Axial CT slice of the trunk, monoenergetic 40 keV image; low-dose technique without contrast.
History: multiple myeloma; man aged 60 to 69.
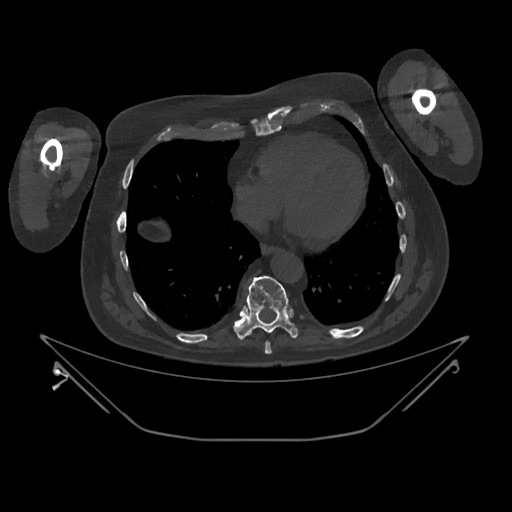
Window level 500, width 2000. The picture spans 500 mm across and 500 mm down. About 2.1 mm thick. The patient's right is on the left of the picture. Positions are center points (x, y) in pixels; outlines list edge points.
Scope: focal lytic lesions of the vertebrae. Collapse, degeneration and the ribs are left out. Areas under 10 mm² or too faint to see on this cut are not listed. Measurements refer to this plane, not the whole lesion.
The slice lies in the thoracic spine.
The slice cuts parts of T9 and T10.
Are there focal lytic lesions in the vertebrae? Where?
Focal osteolytic lesion, 0.5 x 0.4 cm, at center (252, 289). Focal osteolytic lesion, 2.4 x 1.4 cm, in 4 parts (size of the first), center (267, 287), center (260, 298), center (283, 302) and center (278, 296).
Summary: two focal osteolytic lesions. The largest measures 2.4 x 1.4 cm.